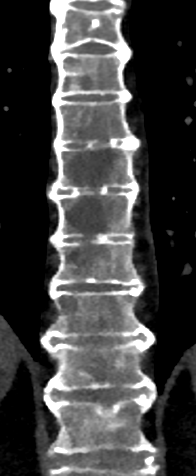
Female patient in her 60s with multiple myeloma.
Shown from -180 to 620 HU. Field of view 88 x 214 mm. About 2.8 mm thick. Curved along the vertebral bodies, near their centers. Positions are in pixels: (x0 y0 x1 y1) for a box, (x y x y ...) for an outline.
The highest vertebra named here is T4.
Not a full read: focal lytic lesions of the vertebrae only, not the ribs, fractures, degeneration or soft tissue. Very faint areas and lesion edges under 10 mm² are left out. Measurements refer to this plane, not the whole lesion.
Coronal reconstruction of a spine CT, monoenergetic 40 keV image; low-dose, no contrast.
The image shows T4 to L1.
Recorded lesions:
| Finding | Size | Location |
|---|---|---|
| lytic lesion | 11 by 9 mm | outline (104 19 107 19 111 23 110 25 116 35 114 41 109 41 92 34 103 25) |
| lytic lesion | 8 by 4 mm | (63 56 80 65) |
| lytic lesion | 7 by 5 mm | seen as 2 separate areas, of which the first was measured, (80 76 91 89) and (65 78 70 88) |
| lytic lesion | 25 by 17 mm | seen as 2 separate areas, of which the first was measured, outline (103 149 111 149 116 154 112 158 112 167 108 170 106 182 97 187 87 184 80 186 66 175 65 164 74 155 84 151) and outline (84 195 95 195 100 201 106 221 106 228 103 232 84 234 77 232 67 223 65 211) |
| lytic lesion | 20 by 12 mm | outline (88 244 104 245 108 249 108 257 99 257 97 263 93 263 88 272 84 269 82 269 80 273 74 272 77 267 72 263 68 263 65 258 73 249) |
| lytic lesion | 10 by 8 mm | (59 295 77 314) |